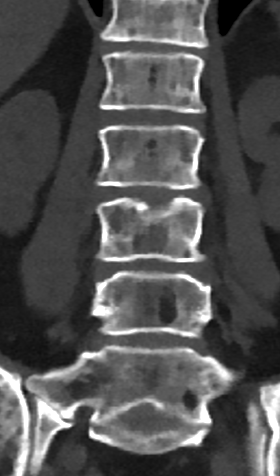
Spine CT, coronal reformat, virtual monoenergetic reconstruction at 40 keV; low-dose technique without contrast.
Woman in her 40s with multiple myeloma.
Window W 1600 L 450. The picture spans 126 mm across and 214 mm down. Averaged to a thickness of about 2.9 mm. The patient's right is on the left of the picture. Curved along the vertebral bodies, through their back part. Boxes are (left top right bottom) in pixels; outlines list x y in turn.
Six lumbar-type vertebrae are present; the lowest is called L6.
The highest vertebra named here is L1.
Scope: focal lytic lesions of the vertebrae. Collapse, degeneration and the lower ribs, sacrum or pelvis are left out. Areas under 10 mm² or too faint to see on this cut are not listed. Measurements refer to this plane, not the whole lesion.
Vertebrae in view: L1 to L6.
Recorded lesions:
12 by 4 mm focal osteolytic lesion, at (148 65 158 92).
5 by 4 mm focal osteolytic lesion, at (146 140 155 149).
6 by 3 mm focal osteolytic lesion, at (181 146 188 157).
7 by 4 mm focal osteolytic lesion, at (110 218 119 233).
7 by 4 mm focal osteolytic lesion, at (133 236 143 249).
4 by 3 mm focal osteolytic lesion, at (114 292 122 300).
14 by 8 mm focal osteolytic lesion, outline (172 294 175 296 173 305 177 315 172 321 164 324 161 322 159 316 159 297 170 296).
14 by 9 mm focal osteolytic lesion, outline (87 374 90 374 97 379 96 386 89 388 92 394 73 395 68 385 74 381 88 382 89 380 85 377).
9 by 7 mm focal osteolytic lesion, at (182 390 197 409).